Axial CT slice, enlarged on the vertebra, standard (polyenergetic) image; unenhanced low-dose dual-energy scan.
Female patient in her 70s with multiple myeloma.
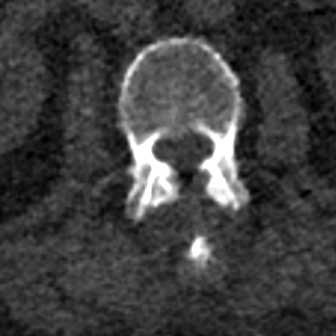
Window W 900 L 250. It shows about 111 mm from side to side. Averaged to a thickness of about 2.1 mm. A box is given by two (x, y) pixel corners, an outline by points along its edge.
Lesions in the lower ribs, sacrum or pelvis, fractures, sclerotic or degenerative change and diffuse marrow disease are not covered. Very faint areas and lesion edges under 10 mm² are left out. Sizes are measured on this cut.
The slice lies in the lumbar spine.
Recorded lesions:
No lytic lesion is recorded on this cut.